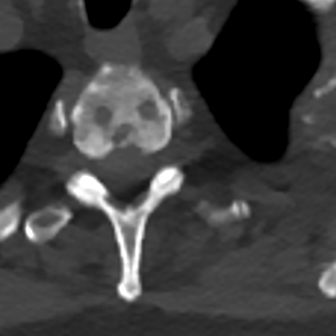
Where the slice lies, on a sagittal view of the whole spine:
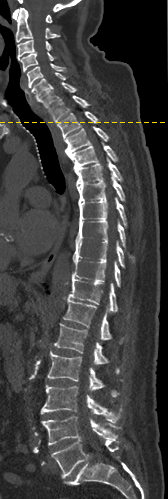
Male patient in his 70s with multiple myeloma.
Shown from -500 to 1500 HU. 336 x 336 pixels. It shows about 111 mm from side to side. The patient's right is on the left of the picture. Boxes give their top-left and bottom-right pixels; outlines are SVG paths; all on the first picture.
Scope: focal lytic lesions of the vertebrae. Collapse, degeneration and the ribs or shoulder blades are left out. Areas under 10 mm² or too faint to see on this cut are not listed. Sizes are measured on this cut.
Top picture: axial CT slice, enlarged on the vertebra, monoenergetic 40 keV image; low-dose, no contrast.
Levels in the slice: T2 and T3.
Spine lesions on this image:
7 x 6 mm focal osteolytic lesion, at x1=94 y1=106 x2=111 y2=126. Focal osteolytic lesion, 8 x 4 mm, at x1=112 y1=124 x2=131 y2=143. 7 x 6 mm focal osteolytic lesion, at x1=137 y1=100 x2=155 y2=120.
In all, three focal osteolytic lesions on this image.